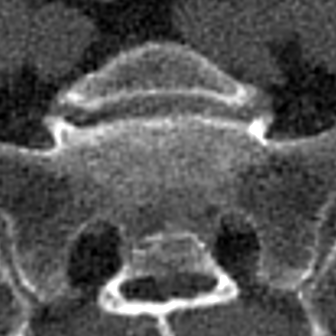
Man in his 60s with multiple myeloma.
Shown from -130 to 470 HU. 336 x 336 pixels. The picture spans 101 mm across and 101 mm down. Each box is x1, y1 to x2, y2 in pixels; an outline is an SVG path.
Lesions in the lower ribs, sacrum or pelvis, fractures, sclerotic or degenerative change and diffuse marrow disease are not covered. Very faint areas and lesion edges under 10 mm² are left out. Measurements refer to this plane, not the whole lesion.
Spine CT, axial close-up, virtual monoenergetic reconstruction at 120 keV; low-dose, no contrast.
The slice lies in the lumbar spine.
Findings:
No lytic lesion was outlined on this cut.